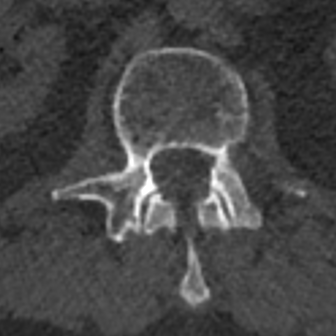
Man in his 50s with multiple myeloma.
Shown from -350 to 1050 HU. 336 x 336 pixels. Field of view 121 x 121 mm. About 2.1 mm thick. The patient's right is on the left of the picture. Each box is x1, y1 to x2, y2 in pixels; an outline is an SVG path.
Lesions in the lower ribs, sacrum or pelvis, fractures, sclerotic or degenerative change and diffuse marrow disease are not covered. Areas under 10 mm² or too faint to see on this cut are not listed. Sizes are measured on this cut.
Axial CT slice, enlarged on the vertebra, conventional image; low-dose, no contrast.
The slice lies in the lumbar spine.
Spine lesions on this image:
Focal osteolytic lesion, 9 mm, at x1=144 y1=72 x2=159 y2=93.